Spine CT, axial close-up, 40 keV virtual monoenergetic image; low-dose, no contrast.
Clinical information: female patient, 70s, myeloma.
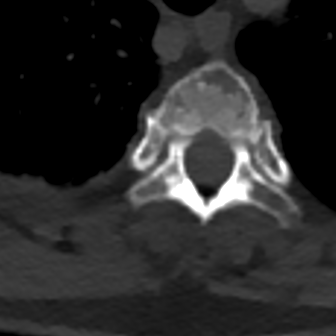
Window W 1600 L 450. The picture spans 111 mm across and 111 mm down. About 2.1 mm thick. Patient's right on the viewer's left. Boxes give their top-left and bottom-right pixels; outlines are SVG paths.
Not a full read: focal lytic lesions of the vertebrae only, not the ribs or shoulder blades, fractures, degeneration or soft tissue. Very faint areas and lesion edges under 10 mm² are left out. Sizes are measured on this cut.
Region: thoracic spine.
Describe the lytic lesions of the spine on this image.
[{"label": "focal lytic lesion", "size": "13 x 6 mm", "location": "x1=202 y1=71 x2=238 y2=92"}]